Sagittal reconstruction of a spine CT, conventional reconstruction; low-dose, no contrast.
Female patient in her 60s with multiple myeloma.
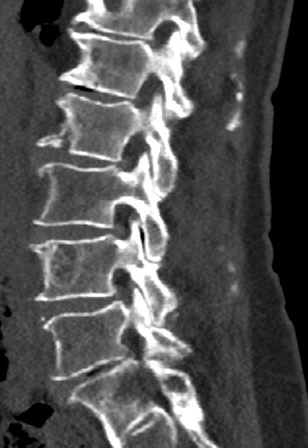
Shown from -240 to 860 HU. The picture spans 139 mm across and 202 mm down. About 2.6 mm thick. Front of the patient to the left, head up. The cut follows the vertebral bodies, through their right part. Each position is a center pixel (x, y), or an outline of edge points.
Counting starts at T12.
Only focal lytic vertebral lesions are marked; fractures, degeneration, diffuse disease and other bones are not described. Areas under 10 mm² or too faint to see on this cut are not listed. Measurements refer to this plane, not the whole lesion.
Vertebrae in view: T12 to L5.
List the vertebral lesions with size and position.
[{"label": "osteolytic lesion", "size": "partly shown", "location": "center (112, 6)"},
{"label": "osteolytic lesion", "size": "5 x 4 mm", "location": "center (96, 54)"},
{"label": "osteolytic lesion", "size": "8 x 4 mm", "location": "center (67, 193)"},
{"label": "osteolytic lesion", "size": "10 x 7 mm", "location": "in 2 parts (size of the first), center (64, 252) and center (63, 273)", "density": "mean about 70 HU"}]